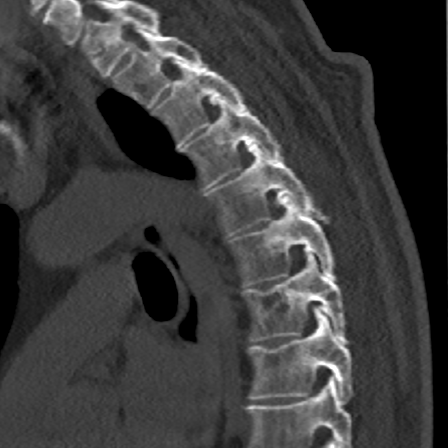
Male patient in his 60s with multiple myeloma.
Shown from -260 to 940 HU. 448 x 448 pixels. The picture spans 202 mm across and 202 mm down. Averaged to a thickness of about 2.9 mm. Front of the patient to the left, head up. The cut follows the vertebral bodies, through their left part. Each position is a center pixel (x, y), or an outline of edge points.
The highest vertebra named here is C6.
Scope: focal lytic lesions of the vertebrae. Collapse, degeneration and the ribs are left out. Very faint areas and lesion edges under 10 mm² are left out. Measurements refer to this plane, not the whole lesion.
Sagittal reconstruction of a spine CT, conventional reconstruction; low-dose technique without contrast.
The image shows C6 to T9.
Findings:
- 18 mm lytic lesion, outline (137, 53) (145, 59) (139, 62) (141, 67) (140, 70) (132, 79) (139, 84) (146, 85) (146, 91) (143, 93) (135, 91) (132, 83) (120, 81) (126, 79) (124, 76) (126, 72) (137, 62).
- 4 mm lytic lesion, at center (181, 50).
- 12 mm lytic lesion, at center (274, 305).
- 9 mm lytic lesion, at center (271, 364).